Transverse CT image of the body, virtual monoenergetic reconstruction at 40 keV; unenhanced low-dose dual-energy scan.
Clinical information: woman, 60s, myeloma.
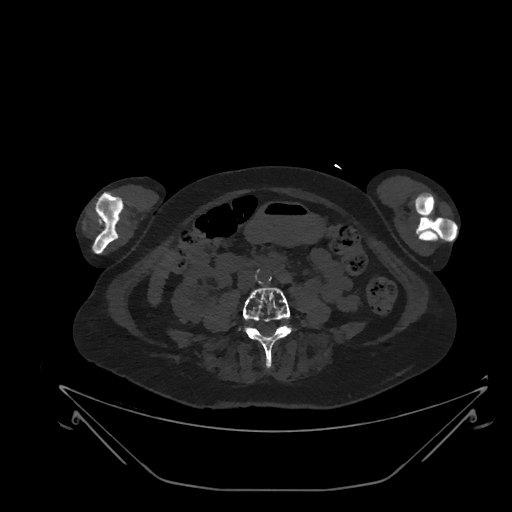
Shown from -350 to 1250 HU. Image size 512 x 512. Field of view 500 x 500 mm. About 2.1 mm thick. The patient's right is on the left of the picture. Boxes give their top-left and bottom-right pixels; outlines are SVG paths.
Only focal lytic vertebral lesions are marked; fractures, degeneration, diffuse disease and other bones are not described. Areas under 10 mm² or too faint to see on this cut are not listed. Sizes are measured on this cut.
Region: lumbar spine.
Level: L4.
Lesions:
Focal lytic lesion, 22 mm, seen as 5 separate areas, of which the first was measured, x1=246 y1=292 x2=260 y2=311, x1=259 y1=302 x2=275 y2=318, x1=273 y1=291 x2=284 y2=309, x1=265 y1=294 x2=268 y2=301 and x1=283 y1=307 x2=286 y2=312.
Summary: one focal lytic lesion.